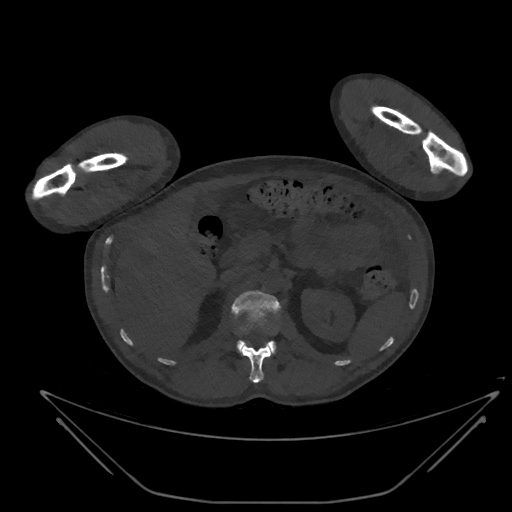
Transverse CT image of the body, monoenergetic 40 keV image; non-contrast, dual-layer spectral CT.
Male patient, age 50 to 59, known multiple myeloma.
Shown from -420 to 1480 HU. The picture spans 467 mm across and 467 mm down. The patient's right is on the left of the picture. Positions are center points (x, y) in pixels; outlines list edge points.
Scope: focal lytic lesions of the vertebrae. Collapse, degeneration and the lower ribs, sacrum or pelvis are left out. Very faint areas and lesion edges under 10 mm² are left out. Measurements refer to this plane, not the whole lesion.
The slice lies in the lumbar spine.
Spine lesions on this image:
No lytic lesion is recorded on this cut.